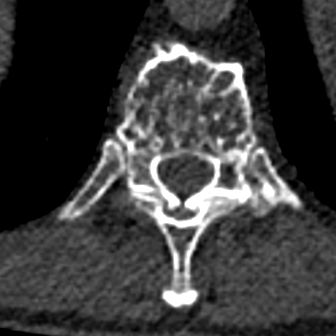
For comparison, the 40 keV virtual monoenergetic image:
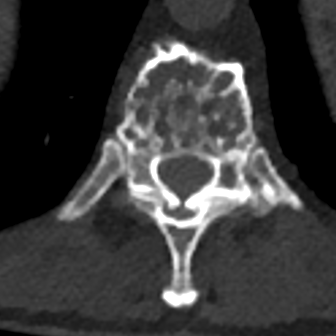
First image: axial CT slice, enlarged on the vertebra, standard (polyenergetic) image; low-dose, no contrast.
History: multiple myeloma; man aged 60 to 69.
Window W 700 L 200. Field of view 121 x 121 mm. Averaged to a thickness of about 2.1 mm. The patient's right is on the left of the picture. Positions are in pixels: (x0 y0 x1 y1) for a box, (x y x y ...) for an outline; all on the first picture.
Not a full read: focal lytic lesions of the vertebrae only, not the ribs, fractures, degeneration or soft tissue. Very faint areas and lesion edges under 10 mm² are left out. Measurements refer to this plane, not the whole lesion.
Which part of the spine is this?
Region: thoracic spine.
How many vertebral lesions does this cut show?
Two focal osteolytic lesions.
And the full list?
2.8 x 1.2 cm focal osteolytic lesion, in 8 parts (size of the first), outline (180 58 192 66 204 66 208 80 204 84 196 86 191 81 181 84 171 78 164 89 150 100 133 96 137 88 145 87 149 83 147 75 151 70 162 63 172 63), outline (234 91 241 106 245 125 235 135 235 143 226 148 225 144 228 138 225 135 210 135 209 124 213 120 218 120 225 113 228 97), (155 101 170 149), (174 93 195 114), (212 71 232 92), (201 98 219 114), (136 105 148 123) and (223 166 234 184).
0.8 x 0.5 cm focal osteolytic lesion, at (179 128 194 146).